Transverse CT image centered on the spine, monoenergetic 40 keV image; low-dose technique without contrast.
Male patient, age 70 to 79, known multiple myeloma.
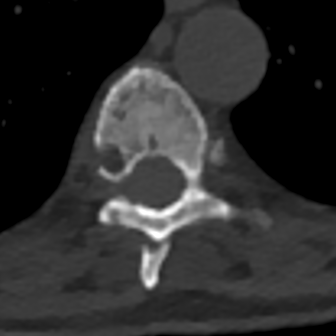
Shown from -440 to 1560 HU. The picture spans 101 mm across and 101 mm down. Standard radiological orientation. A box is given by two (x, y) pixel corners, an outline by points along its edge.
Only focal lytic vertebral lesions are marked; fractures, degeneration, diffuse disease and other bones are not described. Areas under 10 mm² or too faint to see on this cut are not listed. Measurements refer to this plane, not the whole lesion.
Region: thoracic spine.
The slice cuts parts of T5 and T6.
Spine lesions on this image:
Focal osteolytic lesion, 9 by 7 mm, at (100, 143)-(125, 172). Focal osteolytic lesion, 5 by 2 mm, at (149, 134)-(157, 149).
Summary: two focal osteolytic lesions. The largest measures 9 by 7 mm.